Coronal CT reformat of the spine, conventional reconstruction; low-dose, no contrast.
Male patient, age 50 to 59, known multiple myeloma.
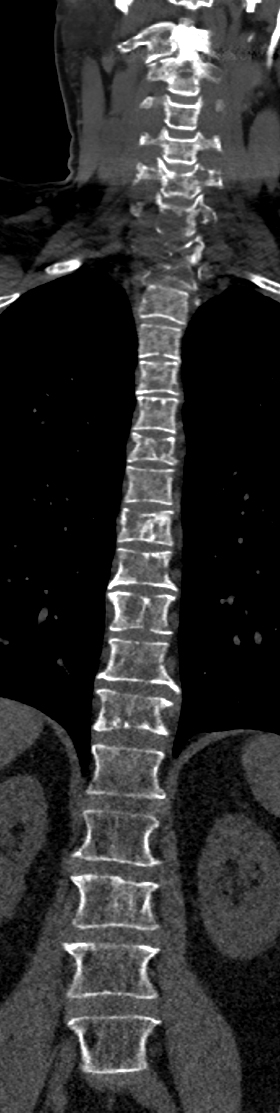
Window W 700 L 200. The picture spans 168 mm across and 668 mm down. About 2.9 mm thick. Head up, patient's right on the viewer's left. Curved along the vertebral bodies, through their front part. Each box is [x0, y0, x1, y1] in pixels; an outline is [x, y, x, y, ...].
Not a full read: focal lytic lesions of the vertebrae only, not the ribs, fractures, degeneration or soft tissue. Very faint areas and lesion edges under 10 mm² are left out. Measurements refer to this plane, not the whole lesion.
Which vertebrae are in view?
The image shows C1 to L5.
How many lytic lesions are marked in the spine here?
19 lytic lesions.
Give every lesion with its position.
Lytic lesion, 1.0 x 0.5 cm, seen as 2 separate areas, of which the first was measured, [177, 61, 190, 70] and [179, 71, 193, 77].
Lytic lesion, 0.9 x 0.6 cm, at [170, 113, 181, 124].
Lytic lesion, 0.7 x 0.5 cm, at [170, 181, 181, 189].
Lytic lesion, 1.2 x 0.6 cm, at [189, 171, 207, 182].
Lytic lesion, 6.7 x 4.5 cm, seen as 4 separate areas, of which the first was measured, outline [164, 210, 171, 210, 178, 216, 183, 210, 188, 225, 182, 230, 183, 236, 197, 235, 181, 246, 166, 242, 164, 244, 174, 250, 192, 249, 192, 253, 174, 260, 173, 264, 155, 265, 169, 271, 183, 266, 194, 272, 195, 279, 188, 283, 164, 273, 146, 280, 152, 268, 144, 269, 137, 274, 146, 286, 143, 292, 148, 294, 148, 299, 143, 297, 135, 310, 131, 305, 133, 291, 123, 285, 123, 280, 132, 272, 118, 265, 124, 262, 119, 253, 145, 229, 145, 224, 165, 213], [187, 295, 197, 320], [166, 281, 190, 291] and [146, 306, 153, 312].
Lytic lesion, 1.0 x 0.5 cm, seen as 3 separate areas, of which the first was measured, [149, 381, 165, 389], [148, 369, 161, 376] and [165, 372, 171, 379].
Lytic lesion, 0.6 x 0.5 cm, at [151, 401, 160, 409].
Lytic lesion, 0.7 x 0.3 cm, at [136, 452, 146, 456].
Lytic lesion, 1.1 x 0.8 cm, at [154, 441, 169, 455].
Lytic lesion, 0.7 x 0.6 cm, at [136, 490, 145, 499].
Lytic lesion, 1.6 x 1.2 cm, seen as 2 separate areas, of which the first was measured, [126, 510, 146, 536] and [153, 524, 158, 532].
Lytic lesion, 1.3 x 0.9 cm, seen as 3 separate areas, of which the first was measured, [123, 553, 141, 567], [157, 567, 164, 575] and [149, 558, 156, 564].
Lytic lesion, 1.6 x 1.0 cm, seen as 3 separate areas, of which the first was measured, [125, 597, 142, 621], [143, 608, 152, 629] and [151, 598, 158, 603].
Lytic lesion, 0.5 x 0.4 cm, at [114, 655, 120, 662].
Lytic lesion, 1.5 x 0.9 cm, seen as 2 separate areas, of which the first was measured, [136, 664, 156, 679] and [123, 657, 133, 672].
Lytic lesion, 2.8 x 1.8 cm, outline [121, 696, 123, 696, 124, 699, 129, 700, 124, 707, 124, 711, 129, 716, 134, 709, 133, 705, 138, 697, 149, 700, 149, 703, 141, 703, 138, 705, 137, 709, 148, 710, 151, 707, 151, 714, 155, 722, 154, 725, 152, 726, 147, 721, 144, 721, 140, 724, 131, 726, 127, 720, 125, 720, 123, 724, 120, 724, 121, 719, 119, 715, 121, 711, 121, 704, 116, 700, 120, 700, 122, 698].
Lytic lesion, 2.0 x 1.1 cm, at [92, 822, 110, 854].
Lytic lesion, 0.5 x 0.3 cm, at [138, 899, 142, 906].
Lytic lesion, 1.6 x 0.9 cm, at [84, 1023, 100, 1049].